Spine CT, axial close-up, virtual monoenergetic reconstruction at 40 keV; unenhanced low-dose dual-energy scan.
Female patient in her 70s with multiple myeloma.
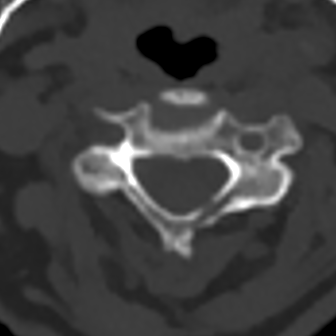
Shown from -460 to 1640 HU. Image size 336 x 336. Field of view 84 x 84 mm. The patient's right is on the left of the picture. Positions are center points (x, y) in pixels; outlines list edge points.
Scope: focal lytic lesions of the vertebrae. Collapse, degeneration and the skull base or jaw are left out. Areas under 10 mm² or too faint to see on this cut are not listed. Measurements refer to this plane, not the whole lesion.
Region: cervical spine.
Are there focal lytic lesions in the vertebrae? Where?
No focal lytic lesion is marked on this image.